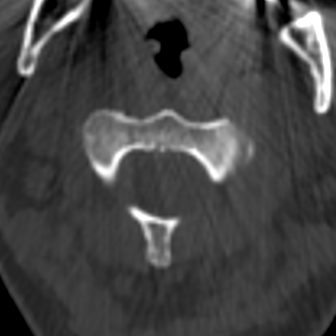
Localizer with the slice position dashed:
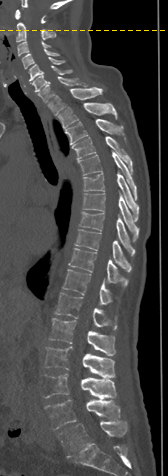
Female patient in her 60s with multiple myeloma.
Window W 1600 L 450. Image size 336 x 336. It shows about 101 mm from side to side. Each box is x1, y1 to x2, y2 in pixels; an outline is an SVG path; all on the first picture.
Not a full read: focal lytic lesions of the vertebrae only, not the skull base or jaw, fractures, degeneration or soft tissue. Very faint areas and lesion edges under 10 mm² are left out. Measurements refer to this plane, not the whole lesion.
First image: axial CT of the spine, zoomed in, conventional reconstruction; non-contrast, dual-layer spectral CT.
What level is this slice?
The slice passes through C2.
The vertebra's cross-section is at x1=83 y1=110 x2=241 y2=265.
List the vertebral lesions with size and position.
No focal lytic lesion is marked on this image.